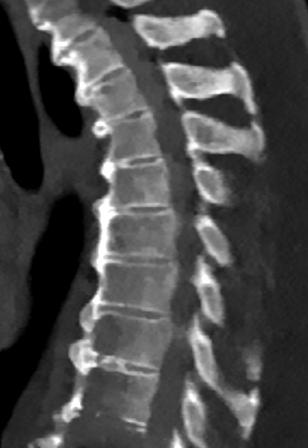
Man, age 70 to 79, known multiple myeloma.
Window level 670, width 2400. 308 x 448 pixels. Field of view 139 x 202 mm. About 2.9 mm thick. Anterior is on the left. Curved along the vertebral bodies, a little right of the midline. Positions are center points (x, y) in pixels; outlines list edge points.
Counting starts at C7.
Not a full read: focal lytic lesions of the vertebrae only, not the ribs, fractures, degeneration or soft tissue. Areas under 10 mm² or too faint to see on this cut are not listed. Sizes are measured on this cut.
Sagittal CT reformat of the spine, virtual monoenergetic reconstruction at 40 keV; non-contrast, dual-layer spectral CT.
The image shows C7 to T10.
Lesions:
8 mm focal lytic lesion, at center (124, 176).
6 mm focal lytic lesion, at center (120, 242).
18 mm focal lytic lesion, outline (105, 316) (115, 318) (115, 323) (122, 333) (118, 336) (117, 346) (111, 354) (105, 354) (95, 347) (95, 340) (97, 337) (95, 328) (99, 320).
23 mm focal lytic lesion, outline (92, 368) (101, 368) (106, 374) (115, 377) (116, 382) (121, 382) (125, 377) (128, 384) (125, 390) (119, 389) (115, 381) (104, 385) (100, 397) (100, 403) (102, 405) (100, 409) (86, 406) (83, 402) (84, 392) (86, 390) (84, 378) (90, 374).
Partly shown focal lytic lesion, outline (71, 422) (122, 428) (138, 434) (141, 444) (139, 447) (65, 447) (65, 439) (71, 437) (67, 433).